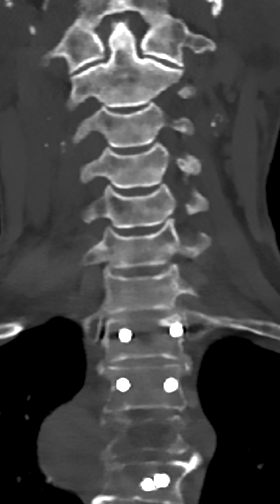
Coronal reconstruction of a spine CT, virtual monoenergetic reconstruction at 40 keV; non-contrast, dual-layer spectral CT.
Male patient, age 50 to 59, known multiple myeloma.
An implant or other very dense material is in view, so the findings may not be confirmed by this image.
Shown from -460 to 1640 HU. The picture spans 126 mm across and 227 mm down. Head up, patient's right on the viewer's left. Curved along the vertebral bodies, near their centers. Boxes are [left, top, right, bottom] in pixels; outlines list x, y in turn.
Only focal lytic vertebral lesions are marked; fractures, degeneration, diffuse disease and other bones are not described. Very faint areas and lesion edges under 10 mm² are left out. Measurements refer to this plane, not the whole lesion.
The image shows C1 to T4.
Vertebrae:
C1: [44, 15, 216, 72]
C2: [68, 23, 194, 107]
C3: [74, 103, 192, 147]
C4: [82, 143, 200, 188]
C5: [84, 185, 206, 227]
C6: [82, 219, 210, 267]
C7: [102, 264, 193, 312]
T1: [103, 316, 183, 361]
T2: [105, 363, 185, 412]
T3: [111, 417, 186, 452]
T4: [96, 460, 189, 503]
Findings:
11 by 6 mm osteolytic lesion, at [110, 198, 130, 213].